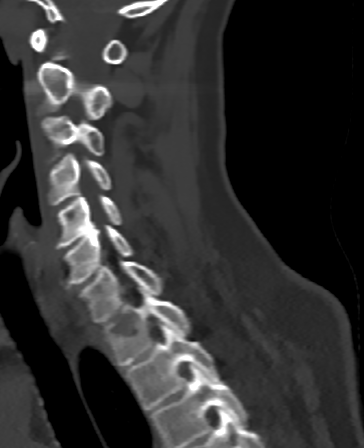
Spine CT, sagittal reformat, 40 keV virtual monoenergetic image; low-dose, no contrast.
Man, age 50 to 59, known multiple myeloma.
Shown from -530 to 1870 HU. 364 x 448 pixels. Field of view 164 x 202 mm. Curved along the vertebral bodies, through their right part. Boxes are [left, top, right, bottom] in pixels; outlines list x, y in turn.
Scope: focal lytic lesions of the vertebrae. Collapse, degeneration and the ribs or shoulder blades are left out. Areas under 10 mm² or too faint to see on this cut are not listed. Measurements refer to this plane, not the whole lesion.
The image shows C1 to T4.
Vertebrae:
C1: [31, 30, 127, 63]
C2: [37, 62, 112, 119]
C3: [41, 116, 103, 155]
C4: [50, 154, 110, 203]
C5: [58, 196, 121, 247]
C6: [65, 226, 132, 284]
C7: [80, 262, 162, 322]
T1: [104, 290, 190, 364]
T2: [126, 326, 218, 410]
T3: [150, 366, 247, 447]
T4: [192, 410, 264, 447]
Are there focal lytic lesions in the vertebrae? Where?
Focal osteolytic lesion, 8 x 6 mm, at [49, 82, 66, 95]. Focal osteolytic lesion, 13 x 10 mm, at [111, 314, 136, 335].
Summary: two focal osteolytic lesions. The largest measures 13 x 10 mm.